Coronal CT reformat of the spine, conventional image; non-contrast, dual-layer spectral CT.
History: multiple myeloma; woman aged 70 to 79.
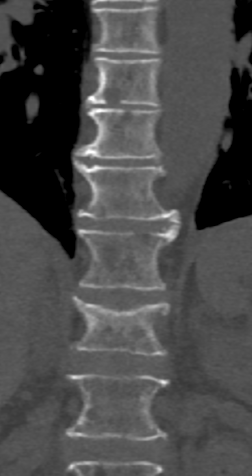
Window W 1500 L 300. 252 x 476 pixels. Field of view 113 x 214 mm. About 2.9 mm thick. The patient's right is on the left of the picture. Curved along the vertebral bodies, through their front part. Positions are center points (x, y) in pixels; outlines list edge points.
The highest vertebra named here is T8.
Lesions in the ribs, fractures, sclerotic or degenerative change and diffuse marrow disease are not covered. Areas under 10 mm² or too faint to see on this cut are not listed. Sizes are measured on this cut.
The image shows T8 to L3.
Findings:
Osteolytic lesion, 1.2 x 0.7 cm, at center (129, 32); about 70 HU inside.
Osteolytic lesion, 1.1 x 0.9 cm, seen as 2 separate areas, of which the first was measured, center (114, 93) and center (124, 75); about 60 HU inside.
Osteolytic lesion, 1.3 x 0.7 cm, at center (121, 125); about 80 HU inside.
Osteolytic lesion, 1.2 x 0.7 cm, seen as 2 separate areas, of which the first was measured, center (110, 258) and center (128, 262); about 30 HU inside.
Osteolytic lesion, 0.7 x 0.4 cm, at center (143, 239).
Osteolytic lesion, 0.6 x 0.4 cm, seen as 2 separate areas, of which the first was measured, center (137, 331) and center (156, 317).
Osteolytic lesion, 0.6 x 0.5 cm, at center (93, 413).
Osteolytic lesion, partly visible, at center (100, 470).